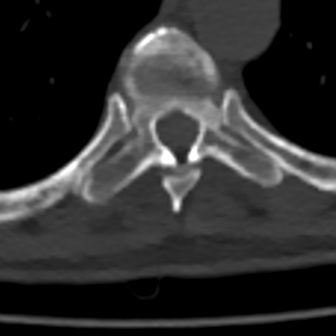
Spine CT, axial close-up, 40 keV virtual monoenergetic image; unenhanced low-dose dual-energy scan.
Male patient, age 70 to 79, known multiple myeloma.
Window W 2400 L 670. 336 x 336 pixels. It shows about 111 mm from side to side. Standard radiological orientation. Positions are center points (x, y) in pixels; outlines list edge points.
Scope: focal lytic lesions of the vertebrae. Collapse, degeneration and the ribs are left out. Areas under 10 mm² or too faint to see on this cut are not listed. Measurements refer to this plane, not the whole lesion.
The slice lies in the thoracic spine.
The slice cuts parts of T5 and T6.
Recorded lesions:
No lytic lesion is recorded on this cut.